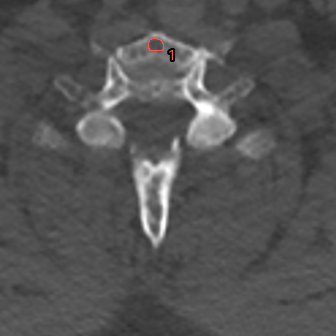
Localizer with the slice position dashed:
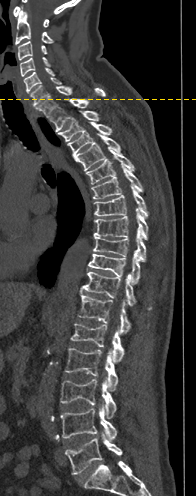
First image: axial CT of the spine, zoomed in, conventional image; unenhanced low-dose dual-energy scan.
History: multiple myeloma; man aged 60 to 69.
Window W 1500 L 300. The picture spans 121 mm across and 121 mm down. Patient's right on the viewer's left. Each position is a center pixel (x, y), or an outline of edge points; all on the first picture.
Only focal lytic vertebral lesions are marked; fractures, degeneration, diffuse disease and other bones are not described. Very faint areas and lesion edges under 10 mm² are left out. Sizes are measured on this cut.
The slice cuts parts of C6, C7 and T1.
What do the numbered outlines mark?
1. Osteolytic lesion, 5 by 4 mm, at center (155, 44).